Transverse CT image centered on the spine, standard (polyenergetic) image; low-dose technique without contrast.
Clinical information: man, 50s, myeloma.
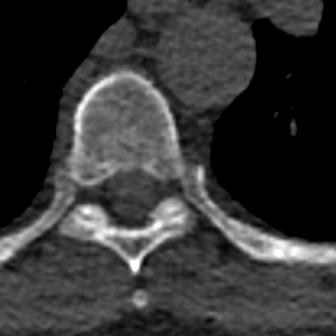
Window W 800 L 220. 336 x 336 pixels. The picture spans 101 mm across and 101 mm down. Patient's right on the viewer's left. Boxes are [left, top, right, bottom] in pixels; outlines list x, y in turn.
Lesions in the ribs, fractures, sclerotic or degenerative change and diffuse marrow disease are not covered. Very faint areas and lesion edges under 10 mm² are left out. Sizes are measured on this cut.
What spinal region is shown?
Region: thoracic spine.
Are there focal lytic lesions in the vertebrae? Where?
No focal lytic lesion is marked on this image.